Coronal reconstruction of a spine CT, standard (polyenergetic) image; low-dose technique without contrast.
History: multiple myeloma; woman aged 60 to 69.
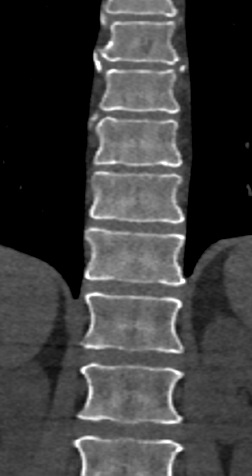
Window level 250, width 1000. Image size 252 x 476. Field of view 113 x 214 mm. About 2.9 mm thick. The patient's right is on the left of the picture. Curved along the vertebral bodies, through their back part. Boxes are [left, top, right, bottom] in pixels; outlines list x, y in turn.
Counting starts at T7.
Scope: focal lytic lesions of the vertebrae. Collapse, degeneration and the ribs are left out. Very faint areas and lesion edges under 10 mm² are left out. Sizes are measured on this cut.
The image shows T7 to L3.
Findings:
Focal lytic lesion, 0.7 x 0.5 cm, at [156, 308, 166, 322].
In all, one focal lytic lesion on this image.